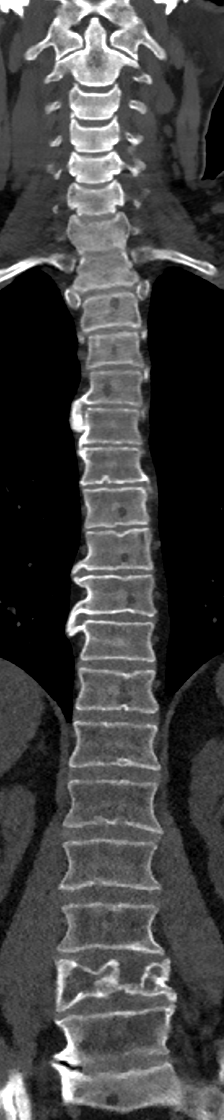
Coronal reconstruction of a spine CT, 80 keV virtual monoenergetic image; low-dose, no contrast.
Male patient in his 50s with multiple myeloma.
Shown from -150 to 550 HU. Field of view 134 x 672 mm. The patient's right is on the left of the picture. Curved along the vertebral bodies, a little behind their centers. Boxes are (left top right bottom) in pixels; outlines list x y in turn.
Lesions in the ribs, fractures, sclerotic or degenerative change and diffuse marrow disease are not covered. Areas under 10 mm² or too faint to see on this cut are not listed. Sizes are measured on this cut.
Levels shown: C1 to L5.
Levels:
C1: (25 17 166 59); C2: (45 17 151 86); C3: (45 84 146 119); C4: (50 115 142 151); C5: (47 152 145 183); C6: (53 181 148 215); C7: (66 213 139 253); T1: (73 251 138 290); T2: (81 293 140 331); T3: (86 332 142 367); T4: (81 371 142 405); T5: (79 408 142 444); T6: (79 448 146 484); T7: (84 487 148 527); T8: (73 528 153 571); T9: (69 575 156 623); T10: (67 620 155 661); T11: (76 668 158 713); T12: (68 721 160 769); L1: (63 780 161 832); L2: (60 840 159 889); L3: (58 903 163 953); L4: (55 960 176 1010); L5: (53 1005 174 1064)
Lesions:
| Finding | Size | Location |
|---|---|---|
| osteolytic lesion | 0.9 x 0.5 cm | (117 223 128 231) |
| osteolytic lesion | 0.7 x 0.6 cm | (110 298 119 308) |
| osteolytic lesion | 0.7 x 0.5 cm | (103 385 110 396) |
| osteolytic lesion | 0.7 x 0.5 cm | (118 507 125 517) |
| osteolytic lesion | 0.6 x 0.4 cm | (121 554 127 561) |
| osteolytic lesion | 0.6 x 0.3 cm | (138 533 143 542) |
| osteolytic lesion | 0.6 x 0.5 cm | (127 594 135 604) |
| osteolytic lesion | 1.2 x 0.8 cm | (118 684 131 703) |
| osteolytic lesion | 0.8 x 0.3 cm | (83 731 96 735) |
| osteolytic lesion | 1.4 x 0.8 cm | (78 908 90 930) |
| osteolytic lesion | 1.4 x 1.0 cm | (125 910 146 928) |
| osteolytic lesion | 2.4 x 1.6 cm | (63 968 96 1001) |
| osteolytic lesion | 0.7 x 0.6 cm | (144 978 154 988) |
| osteolytic lesion | 0.8 x 0.6 cm | (126 1022 137 1032) |